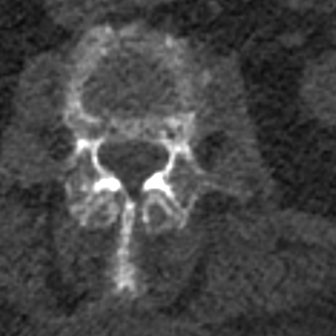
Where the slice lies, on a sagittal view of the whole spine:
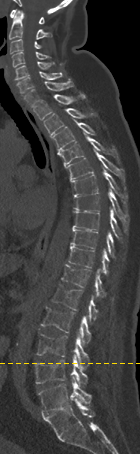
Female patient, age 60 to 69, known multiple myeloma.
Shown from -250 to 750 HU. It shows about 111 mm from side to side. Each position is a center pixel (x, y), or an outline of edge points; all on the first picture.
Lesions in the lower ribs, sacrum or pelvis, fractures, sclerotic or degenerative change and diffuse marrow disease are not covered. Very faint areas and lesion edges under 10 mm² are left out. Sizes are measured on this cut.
Top picture: axial CT of the spine, zoomed in, conventional image; unenhanced low-dose dual-energy scan.
The slice cuts parts of L2 and L3.
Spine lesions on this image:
No lytic lesion is recorded on this cut.